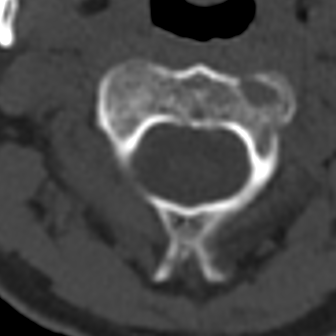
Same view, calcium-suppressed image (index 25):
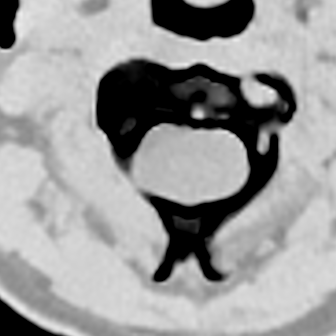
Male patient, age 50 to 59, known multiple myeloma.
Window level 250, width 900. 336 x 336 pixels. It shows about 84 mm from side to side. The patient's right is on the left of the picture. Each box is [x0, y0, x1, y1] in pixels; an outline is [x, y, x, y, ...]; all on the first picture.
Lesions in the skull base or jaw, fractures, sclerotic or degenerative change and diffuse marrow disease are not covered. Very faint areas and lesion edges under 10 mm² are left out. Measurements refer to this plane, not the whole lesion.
First image: axial CT of the spine, zoomed in, monoenergetic 120 keV image; non-contrast, dual-layer spectral CT.
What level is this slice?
The slice passes through C2.
Vertebra: [96, 60, 295, 279].
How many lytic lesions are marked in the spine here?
One focal osteolytic lesion.
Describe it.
Focal osteolytic lesion, 8 x 5 mm, at [244, 82, 275, 103].